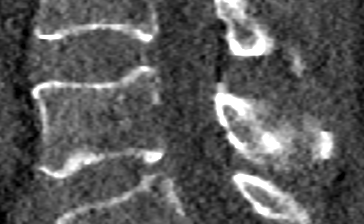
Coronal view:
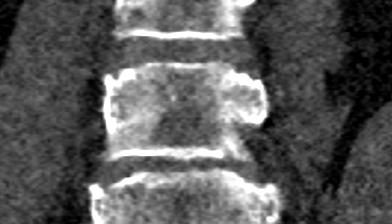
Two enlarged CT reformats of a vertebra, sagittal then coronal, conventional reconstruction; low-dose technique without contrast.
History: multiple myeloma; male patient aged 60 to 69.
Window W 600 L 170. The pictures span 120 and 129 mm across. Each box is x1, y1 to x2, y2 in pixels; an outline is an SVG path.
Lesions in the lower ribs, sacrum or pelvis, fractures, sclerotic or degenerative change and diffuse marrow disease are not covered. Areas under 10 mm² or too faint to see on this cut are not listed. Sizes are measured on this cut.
The pictures show the lumbar spine.
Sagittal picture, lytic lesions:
Partly shown focal lytic lesion, outline M129 0L148 1L147 20L133 23L126 17V10L123 6Z. 25 x 19 mm focal lytic lesion, outline M126 92H148L151 96L162 145L138 149L127 147L119 151L98 148L96 137L113 126H123L126 123L128 112L118 109Z. Focal lytic lesion, partly shown, outline M153 181L160 182L158 188L163 191L161 200L166 205L164 212L174 214L181 223H185H166L159 218L155 220L156 223H135L133 218L137 214L132 209H110L109 216H105L102 223H89L92 208L100 212L107 206L131 199L135 194L148 193Z.
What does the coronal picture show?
Focal lytic lesion, partly shown, at x1=182 y1=0 x2=200 y2=17. 22 x 17 mm focal lytic lesion, outline M188 88L194 89V94L188 99L194 102L200 113L199 131L196 134L208 136L209 143L161 145L156 140L158 133L153 130L154 126L169 109L180 107L175 93Z. Focal lytic lesion, partly shown, outline M187 189H213L207 195L210 198L209 205L190 210L189 223H170L174 204L168 201L174 198V193L177 191Z.
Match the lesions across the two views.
The lesion at x1=95 y1=92 x2=163 y2=151 (sagittal) is the one at x1=153 y1=88 x2=209 y2=146 (coronal): 23 mm front to back, 19 mm side to side, 20 mm tall.